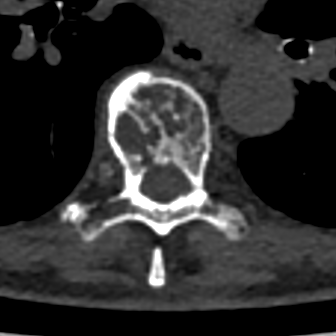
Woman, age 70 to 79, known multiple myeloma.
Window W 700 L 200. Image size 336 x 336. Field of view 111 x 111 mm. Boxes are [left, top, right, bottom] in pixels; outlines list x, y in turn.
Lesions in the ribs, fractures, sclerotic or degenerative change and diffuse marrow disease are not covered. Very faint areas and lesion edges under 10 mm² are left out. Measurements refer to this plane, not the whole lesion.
Spine CT, axial close-up, conventional reconstruction; low-dose, no contrast.
Region: thoracic spine.
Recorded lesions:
[{"label": "osteolytic lesion", "size": "19 by 13 mm", "location": "outline [125, 113, 145, 134, 149, 132, 151, 123, 157, 126, 160, 135, 157, 144, 146, 147, 152, 161, 151, 165, 144, 165, 139, 154, 123, 150, 115, 139, 117, 121]"},
{"label": "osteolytic lesion", "size": "26 by 14 mm", "location": "outline [156, 84, 166, 84, 169, 87, 169, 97, 159, 107, 160, 110, 172, 112, 175, 90, 183, 92, 187, 100, 187, 108, 183, 112, 172, 114, 176, 121, 181, 119, 187, 121, 191, 114, 191, 106, 193, 104, 199, 106, 205, 128, 194, 143, 188, 140, 193, 127, 190, 122, 181, 132, 176, 131, 169, 136, 164, 130, 164, 123, 153, 109, 152, 102, 136, 98, 135, 94, 141, 87, 151, 87]"}]